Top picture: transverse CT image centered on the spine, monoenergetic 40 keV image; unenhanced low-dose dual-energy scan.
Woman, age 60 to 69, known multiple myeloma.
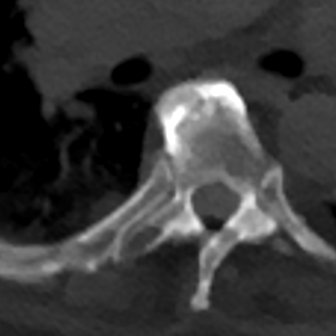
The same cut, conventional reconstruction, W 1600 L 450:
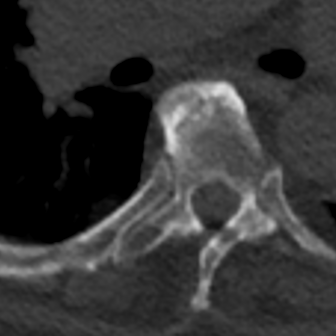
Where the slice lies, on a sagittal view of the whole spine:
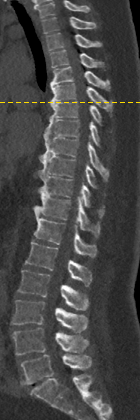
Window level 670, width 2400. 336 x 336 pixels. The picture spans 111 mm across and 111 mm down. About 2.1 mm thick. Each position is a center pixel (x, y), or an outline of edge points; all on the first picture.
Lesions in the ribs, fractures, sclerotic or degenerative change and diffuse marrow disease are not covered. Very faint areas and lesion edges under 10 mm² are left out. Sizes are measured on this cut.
The slice cuts parts of T5 and T6.
Findings:
No focal lytic lesion is marked on this image.